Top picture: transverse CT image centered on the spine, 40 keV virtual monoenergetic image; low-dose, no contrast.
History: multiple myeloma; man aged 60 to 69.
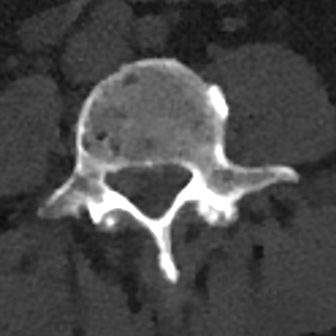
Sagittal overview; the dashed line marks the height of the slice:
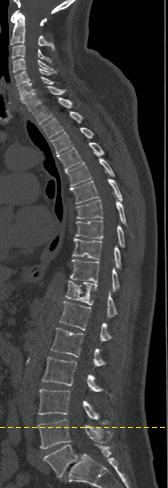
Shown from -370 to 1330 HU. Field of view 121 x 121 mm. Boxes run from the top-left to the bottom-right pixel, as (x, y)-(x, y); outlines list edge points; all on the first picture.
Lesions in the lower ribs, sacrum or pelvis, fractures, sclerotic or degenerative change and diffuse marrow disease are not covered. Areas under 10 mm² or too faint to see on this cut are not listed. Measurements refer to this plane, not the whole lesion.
The slice cuts parts of L3 and L4.
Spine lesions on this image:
| Label | Size on this cut | Position |
|---|---|---|
| osteolytic lesion | 0.6 x 0.3 cm | (122, 75)-(136, 85) |